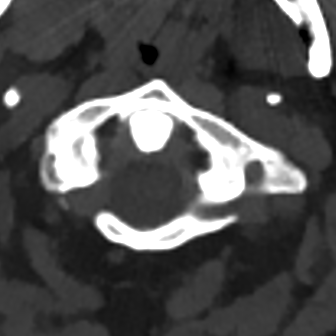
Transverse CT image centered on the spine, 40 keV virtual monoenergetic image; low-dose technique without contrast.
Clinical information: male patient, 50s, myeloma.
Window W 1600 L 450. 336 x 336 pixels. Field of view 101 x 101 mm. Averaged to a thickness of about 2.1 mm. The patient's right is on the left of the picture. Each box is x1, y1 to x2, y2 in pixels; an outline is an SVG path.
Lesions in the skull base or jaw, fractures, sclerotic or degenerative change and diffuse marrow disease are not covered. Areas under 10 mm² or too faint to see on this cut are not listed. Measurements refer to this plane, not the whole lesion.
The slice cuts parts of C1 and C2.
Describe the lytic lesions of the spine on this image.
No lytic lesion is recorded on this cut.